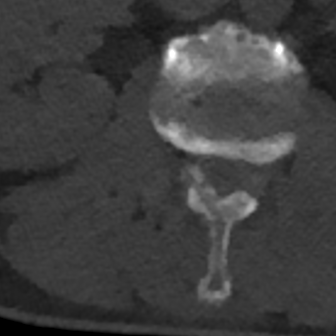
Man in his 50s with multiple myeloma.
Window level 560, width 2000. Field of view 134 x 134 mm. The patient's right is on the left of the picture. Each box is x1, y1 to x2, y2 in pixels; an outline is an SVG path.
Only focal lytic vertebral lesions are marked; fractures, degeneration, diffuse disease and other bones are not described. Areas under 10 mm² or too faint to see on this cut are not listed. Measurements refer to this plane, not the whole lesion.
Spine CT, axial close-up, virtual monoenergetic reconstruction at 40 keV; unenhanced low-dose dual-energy scan.
The slice lies in the lumbar spine.
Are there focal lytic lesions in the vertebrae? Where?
0.8 x 0.5 cm osteolytic lesion, at x1=208 y1=271 x2=221 y2=290.
In all, one osteolytic lesion on this image.